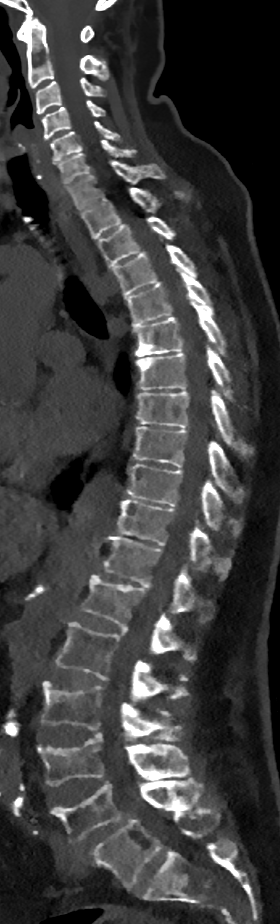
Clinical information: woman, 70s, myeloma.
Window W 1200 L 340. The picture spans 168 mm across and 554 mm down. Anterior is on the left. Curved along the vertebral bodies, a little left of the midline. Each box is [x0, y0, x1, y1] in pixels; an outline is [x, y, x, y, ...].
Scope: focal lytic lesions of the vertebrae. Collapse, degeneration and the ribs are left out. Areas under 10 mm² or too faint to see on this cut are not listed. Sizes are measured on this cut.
Sagittal CT reformat of the spine, virtual monoenergetic reconstruction at 40 keV; non-contrast, dual-layer spectral CT.
The image shows C1 to L5.
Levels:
C1: [17, 18, 93, 42]; C2: [25, 19, 108, 87]; C3: [35, 78, 105, 113]; C4: [43, 100, 105, 138]; C5: [51, 122, 119, 162]; C6: [58, 141, 135, 184]; C7: [67, 161, 163, 209]; T1: [81, 188, 181, 238]; T2: [98, 218, 174, 266]; T3: [114, 246, 195, 294]; T4: [127, 273, 211, 325]; T5: [136, 302, 225, 356]; T6: [138, 351, 232, 397]; T7: [136, 392, 253, 459]; T8: [134, 427, 242, 500]; T9: [127, 465, 240, 536]; T10: [117, 500, 230, 578]; T11: [104, 537, 212, 620]; T12: [83, 575, 195, 659]; L1: [56, 623, 186, 699]; L2: [41, 681, 180, 739]; L3: [38, 734, 188, 785]; L4: [51, 780, 201, 841]; L5: [94, 811, 213, 886]
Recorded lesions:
[{"label": "focal osteolytic lesion", "size": "13 x 9 mm", "location": "[31, 49, 47, 67]"},
{"label": "focal osteolytic lesion", "size": "7 x 4 mm", "location": "[88, 221, 96, 228]"},
{"label": "focal osteolytic lesion", "size": "12 x 6 mm", "location": "[102, 242, 114, 258]"},
{"label": "focal osteolytic lesion", "size": "12 x 6 mm", "location": "[122, 271, 134, 288]"},
{"label": "focal osteolytic lesion", "size": "10 x 5 mm", "location": "[153, 331, 161, 345]"},
{"label": "focal osteolytic lesion", "size": "6 x 4 mm", "location": "[172, 408, 179, 417]"},
{"label": "focal osteolytic lesion", "size": "8 x 4 mm", "location": "[135, 467, 142, 479]"},
{"label": "focal osteolytic lesion", "size": "8 x 5 mm", "location": "[127, 503, 136, 514]"},
{"label": "focal osteolytic lesion", "size": "9 x 5 mm", "location": "[153, 757, 166, 767]"},
{"label": "focal osteolytic lesion", "size": "6 x 4 mm", "location": "[96, 796, 104, 804]"},
{"label": "focal osteolytic lesion", "size": "15 x 7 mm", "location": "[128, 831, 150, 849]"}]